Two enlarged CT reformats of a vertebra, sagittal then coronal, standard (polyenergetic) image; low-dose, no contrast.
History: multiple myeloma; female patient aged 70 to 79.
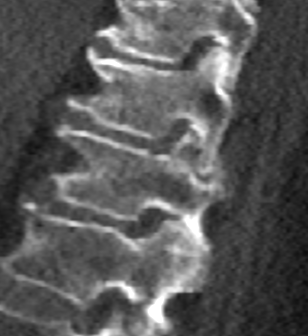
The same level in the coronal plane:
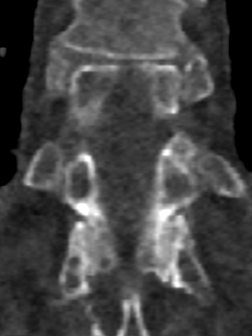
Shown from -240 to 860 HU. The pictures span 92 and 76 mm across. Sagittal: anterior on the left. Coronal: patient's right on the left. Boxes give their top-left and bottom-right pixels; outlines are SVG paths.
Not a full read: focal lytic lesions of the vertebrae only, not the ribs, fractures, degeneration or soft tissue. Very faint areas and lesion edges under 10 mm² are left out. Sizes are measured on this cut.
Thoracic and lumbar spine.
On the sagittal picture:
6 by 4 mm osteolytic lesion, at x1=203 y1=94 x2=217 y2=112.
10 by 6 mm osteolytic lesion, at x1=161 y1=179 x2=189 y2=201.
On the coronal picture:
Partly shown osteolytic lesion, at x1=82 y1=0 x2=101 y2=7.
7 by 5 mm osteolytic lesion, at x1=72 y1=173 x2=87 y2=196.
8 by 6 mm osteolytic lesion, at x1=166 y1=176 x2=190 y2=194.
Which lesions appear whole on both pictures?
Sagittal x1=161 y1=179 x2=189 y2=201 matches coronal x1=166 y1=176 x2=190 y2=194; AP 8 mm, transverse 7 mm, craniocaudal 7 mm.